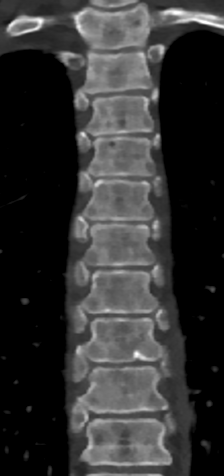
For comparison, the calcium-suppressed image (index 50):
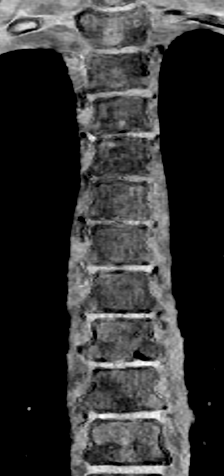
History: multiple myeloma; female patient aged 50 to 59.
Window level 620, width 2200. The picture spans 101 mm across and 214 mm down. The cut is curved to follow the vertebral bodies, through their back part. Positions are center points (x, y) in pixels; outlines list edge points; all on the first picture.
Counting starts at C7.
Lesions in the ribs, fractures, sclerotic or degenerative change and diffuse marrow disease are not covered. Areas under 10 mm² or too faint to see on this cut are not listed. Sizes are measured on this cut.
Top picture: spine CT, coronal reformat, virtual monoenergetic reconstruction at 40 keV; low-dose, no contrast.
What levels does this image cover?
Vertebrae in view: C7 to T11.
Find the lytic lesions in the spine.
No lytic lesion was outlined on this cut.